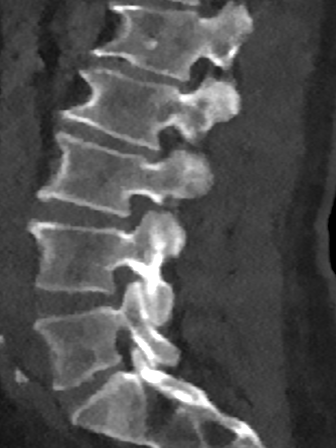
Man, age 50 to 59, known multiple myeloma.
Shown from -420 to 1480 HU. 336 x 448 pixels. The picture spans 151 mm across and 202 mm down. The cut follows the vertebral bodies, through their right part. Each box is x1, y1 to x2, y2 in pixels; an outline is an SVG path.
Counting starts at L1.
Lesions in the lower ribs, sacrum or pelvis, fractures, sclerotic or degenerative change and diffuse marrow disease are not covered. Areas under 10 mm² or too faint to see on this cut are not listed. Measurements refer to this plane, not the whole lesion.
Spine CT, sagittal reformat, 40 keV virtual monoenergetic image; low-dose, no contrast.
Vertebrae in view: L1 to L5.
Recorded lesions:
No lytic lesion was outlined on this cut.